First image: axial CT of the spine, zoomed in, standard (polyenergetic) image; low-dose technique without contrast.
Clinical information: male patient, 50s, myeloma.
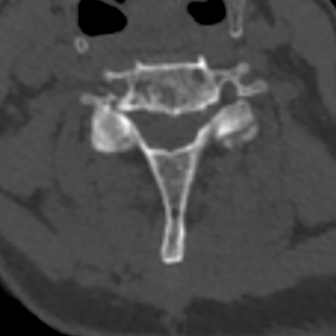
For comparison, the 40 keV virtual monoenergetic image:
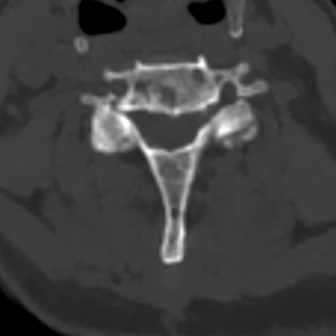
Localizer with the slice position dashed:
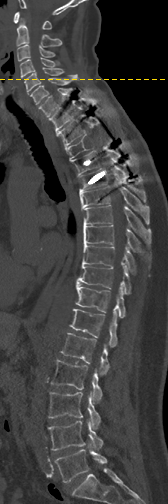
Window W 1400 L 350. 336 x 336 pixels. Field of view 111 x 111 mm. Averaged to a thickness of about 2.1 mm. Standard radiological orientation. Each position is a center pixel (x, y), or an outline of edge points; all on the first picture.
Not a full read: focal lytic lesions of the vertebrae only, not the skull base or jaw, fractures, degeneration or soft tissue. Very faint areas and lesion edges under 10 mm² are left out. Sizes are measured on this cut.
The slice cuts parts of C5 and C6.
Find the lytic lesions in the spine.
Osteolytic lesion, 7 x 4 mm, at center (166, 94). 6 x 3 mm osteolytic lesion, at center (197, 76).
In all, two osteolytic lesions on this image. Largest: 7 x 4 mm.